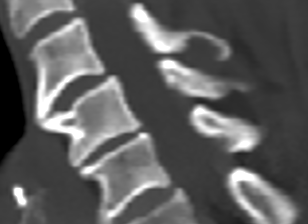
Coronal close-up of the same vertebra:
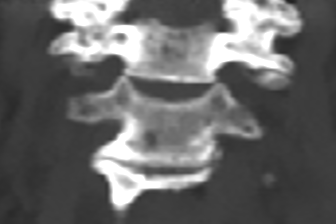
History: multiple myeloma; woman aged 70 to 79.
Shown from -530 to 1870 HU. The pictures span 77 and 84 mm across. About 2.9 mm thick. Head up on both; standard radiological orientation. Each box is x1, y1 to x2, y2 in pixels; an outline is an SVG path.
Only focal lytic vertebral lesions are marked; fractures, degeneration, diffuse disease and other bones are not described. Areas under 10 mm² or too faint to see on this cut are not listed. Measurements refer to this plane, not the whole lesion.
Two enlarged CT reformats of a vertebra, sagittal then coronal, virtual monoenergetic reconstruction at 40 keV; low-dose, no contrast.
Cervical spine.
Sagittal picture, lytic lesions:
No focal lytic lesion is marked on this image.
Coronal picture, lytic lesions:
No lytic lesion is recorded on this cut.